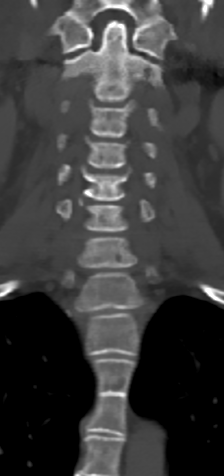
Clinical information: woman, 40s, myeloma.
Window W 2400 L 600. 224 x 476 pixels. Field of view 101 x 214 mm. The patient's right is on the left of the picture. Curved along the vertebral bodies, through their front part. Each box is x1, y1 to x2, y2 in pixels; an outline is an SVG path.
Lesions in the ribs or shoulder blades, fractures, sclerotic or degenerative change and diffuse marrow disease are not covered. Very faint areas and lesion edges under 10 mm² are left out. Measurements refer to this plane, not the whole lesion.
Coronal CT reformat of the spine, virtual monoenergetic reconstruction at 40 keV; low-dose, no contrast.
Levels shown: C1 to T5.
Lesions:
8 by 4 mm lytic lesion, at x1=107 y1=63 x2=119 y2=77.
5 by 3 mm lytic lesion, at x1=117 y1=379 x2=123 y2=388.